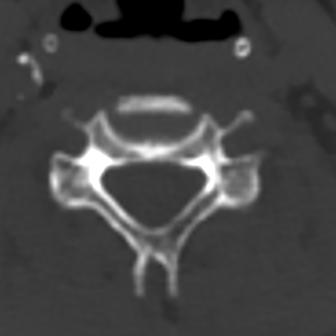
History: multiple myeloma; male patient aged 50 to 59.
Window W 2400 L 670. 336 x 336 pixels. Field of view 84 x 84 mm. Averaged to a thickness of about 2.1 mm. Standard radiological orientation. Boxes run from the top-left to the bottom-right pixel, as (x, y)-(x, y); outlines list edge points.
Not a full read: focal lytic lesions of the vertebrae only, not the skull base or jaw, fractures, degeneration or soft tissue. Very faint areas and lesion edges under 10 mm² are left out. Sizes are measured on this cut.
Axial CT slice, enlarged on the vertebra, monoenergetic 40 keV image; low-dose technique without contrast.
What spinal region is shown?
Region: cervical spine.
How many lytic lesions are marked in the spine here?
No focal lytic lesion is marked on this image.